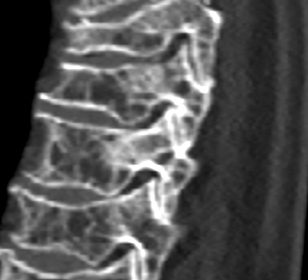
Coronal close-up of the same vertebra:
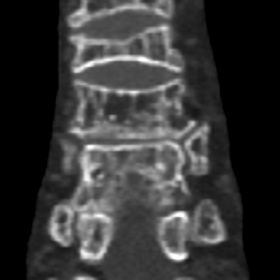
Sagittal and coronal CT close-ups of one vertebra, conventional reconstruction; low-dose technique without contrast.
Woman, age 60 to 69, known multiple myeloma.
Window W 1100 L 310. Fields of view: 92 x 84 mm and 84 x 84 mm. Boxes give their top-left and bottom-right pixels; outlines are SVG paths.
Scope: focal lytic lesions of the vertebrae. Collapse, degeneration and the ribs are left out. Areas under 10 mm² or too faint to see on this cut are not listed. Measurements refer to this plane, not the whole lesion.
Region: thoracic spine.
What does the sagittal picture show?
6 x 5 mm focal osteolytic lesion, seen as 2 separate areas, of which the first was measured, x1=112 y1=29 x2=131 y2=44 and x1=136 y1=35 x2=160 y2=48. 12 x 9 mm focal osteolytic lesion, seen as 2 separate areas, of which the first was measured, outline M104 75H110L117 88L124 94V111L116 109L113 98L106 102H97L93 99V84L102 82Z and x1=63 y1=87 x2=82 y2=98. Focal osteolytic lesion, 19 x 13 mm, outline M69 130L77 141L80 134L84 133L88 141H94L101 146L98 160L102 169L108 173L107 182L101 184L92 177L85 178L78 163L68 172L59 170L54 165V148L58 147L66 152L72 146L67 135Z. 24 x 12 mm focal osteolytic lesion, outline M52 209H57L58 212L46 225L49 231L58 225L65 229L70 214L81 211L88 220V225L82 229V233L87 235L95 228L96 214H99L108 226L109 232L104 236L107 241L101 242L96 252L92 251V243L85 236H75L70 240H55L48 237L32 242L31 232Z.
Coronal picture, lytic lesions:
Partly visible focal osteolytic lesion, at x1=87 y1=0 x2=109 y2=11. 6 x 3 mm focal osteolytic lesion, at x1=84 y1=45 x2=102 y2=60. Focal osteolytic lesion, 15 x 9 mm, seen as 2 separate areas, of which the first was measured, outline M111 95L132 100L140 95H150L151 111L131 110L129 117L118 124L114 114L105 116L103 113L104 105Z and x1=85 y1=103 x2=93 y2=126. 4 x 3 mm focal osteolytic lesion, at x1=165 y1=85 x2=177 y2=97. Focal osteolytic lesion, 6 x 4 mm, at x1=168 y1=111 x2=187 y2=127.